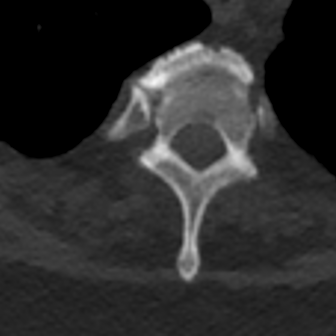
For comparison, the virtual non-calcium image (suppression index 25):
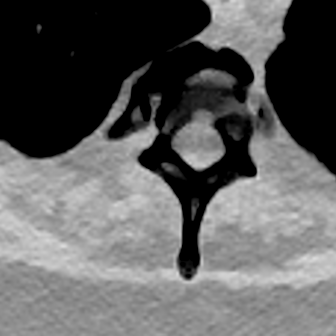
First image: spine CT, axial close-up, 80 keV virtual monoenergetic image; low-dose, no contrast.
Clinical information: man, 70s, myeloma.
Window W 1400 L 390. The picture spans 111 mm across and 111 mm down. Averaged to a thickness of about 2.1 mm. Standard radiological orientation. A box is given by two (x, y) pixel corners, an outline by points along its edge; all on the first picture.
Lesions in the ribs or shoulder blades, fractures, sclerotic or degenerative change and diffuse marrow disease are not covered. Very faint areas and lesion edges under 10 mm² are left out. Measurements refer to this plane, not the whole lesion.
Thoracic spine.
The slice cuts parts of T2 and T3.
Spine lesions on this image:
No lytic lesion is recorded on this cut.